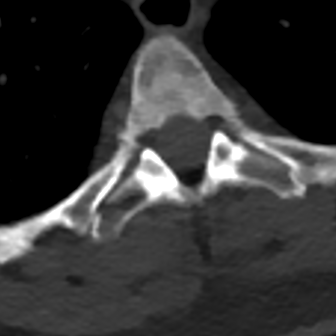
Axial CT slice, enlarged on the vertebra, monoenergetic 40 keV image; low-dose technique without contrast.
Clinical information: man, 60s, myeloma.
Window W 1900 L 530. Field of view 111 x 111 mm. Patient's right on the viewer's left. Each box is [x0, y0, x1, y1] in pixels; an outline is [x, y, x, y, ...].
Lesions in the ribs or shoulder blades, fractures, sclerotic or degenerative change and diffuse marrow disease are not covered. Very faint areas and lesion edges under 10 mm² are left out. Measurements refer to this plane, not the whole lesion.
Region: thoracic spine.
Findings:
No lytic lesion was outlined on this cut.